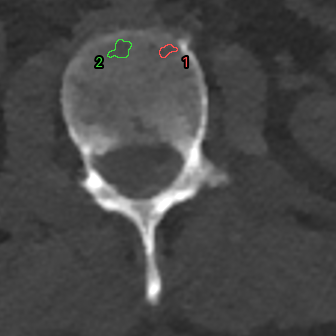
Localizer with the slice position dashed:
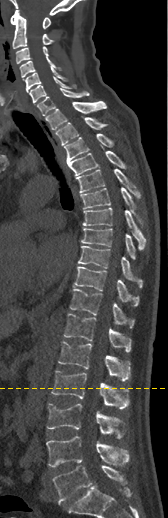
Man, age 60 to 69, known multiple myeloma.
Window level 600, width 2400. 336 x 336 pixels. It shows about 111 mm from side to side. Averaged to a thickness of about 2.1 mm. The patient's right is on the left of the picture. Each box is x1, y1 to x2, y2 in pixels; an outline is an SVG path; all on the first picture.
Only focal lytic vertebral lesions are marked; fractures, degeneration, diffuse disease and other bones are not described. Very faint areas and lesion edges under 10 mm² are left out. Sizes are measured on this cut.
Top picture: axial CT of the spine, zoomed in, virtual monoenergetic reconstruction at 40 keV; low-dose, no contrast.
The slice passes through L2.
Vertebra: x1=60 y1=30 x2=227 y2=301.
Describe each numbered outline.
1. 6 by 3 mm lytic lesion, at x1=160 y1=45 x2=176 y2=56.
2. Lytic lesion, 8 by 5 mm, at x1=108 y1=40 x2=130 y2=56.